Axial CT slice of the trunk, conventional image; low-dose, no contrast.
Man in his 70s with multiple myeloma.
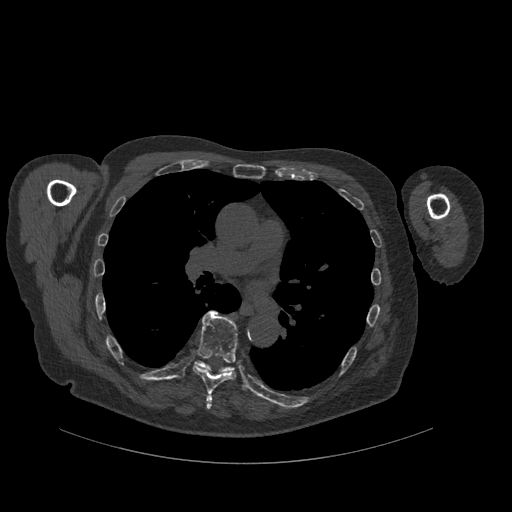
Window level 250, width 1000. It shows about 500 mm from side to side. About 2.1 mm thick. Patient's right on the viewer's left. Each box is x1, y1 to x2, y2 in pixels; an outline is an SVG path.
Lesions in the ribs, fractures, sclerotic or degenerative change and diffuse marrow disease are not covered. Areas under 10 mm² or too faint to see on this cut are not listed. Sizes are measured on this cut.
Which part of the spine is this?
Thoracic spine.
The vertebra's cross-section is at x1=193 y1=311 x2=237 y2=393.
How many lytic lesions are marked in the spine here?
Three focal osteolytic lesions.
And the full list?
- Focal osteolytic lesion, 1.7 x 1.0 cm, seen as 3 separate areas, of which the first was measured, x1=204 y1=326 x2=214 y2=342, x1=214 y1=323 x2=221 y2=330 and x1=229 y1=334 x2=232 y2=339.
- Focal osteolytic lesion, 0.6 x 0.5 cm, at x1=213 y1=341 x2=217 y2=345.
- Focal osteolytic lesion, 1.2 x 0.8 cm, at x1=221 y1=342 x2=230 y2=352.